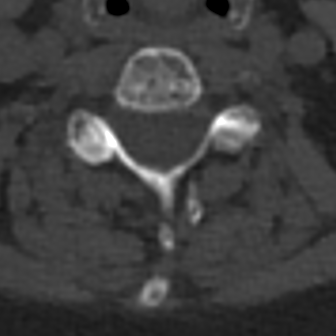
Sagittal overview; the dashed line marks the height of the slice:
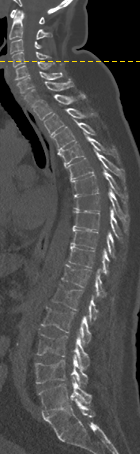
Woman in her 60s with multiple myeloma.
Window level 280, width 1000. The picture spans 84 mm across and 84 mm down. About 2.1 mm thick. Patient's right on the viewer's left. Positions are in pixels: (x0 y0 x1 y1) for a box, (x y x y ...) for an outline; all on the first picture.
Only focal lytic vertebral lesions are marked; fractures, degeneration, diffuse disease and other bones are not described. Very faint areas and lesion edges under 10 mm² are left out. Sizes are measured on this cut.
First image: axial CT of the spine, zoomed in, virtual monoenergetic reconstruction at 80 keV; unenhanced low-dose dual-energy scan.
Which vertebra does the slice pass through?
The slice cuts parts of C4 and C5.
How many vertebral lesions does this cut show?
One lytic lesion.
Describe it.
- 8 by 3 mm lytic lesion, outline (165 56 179 60 187 77 181 78 170 69 163 62).